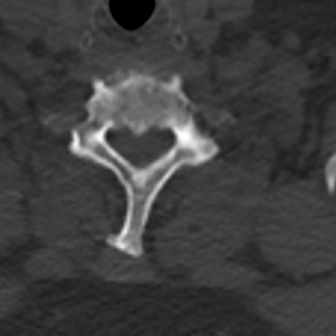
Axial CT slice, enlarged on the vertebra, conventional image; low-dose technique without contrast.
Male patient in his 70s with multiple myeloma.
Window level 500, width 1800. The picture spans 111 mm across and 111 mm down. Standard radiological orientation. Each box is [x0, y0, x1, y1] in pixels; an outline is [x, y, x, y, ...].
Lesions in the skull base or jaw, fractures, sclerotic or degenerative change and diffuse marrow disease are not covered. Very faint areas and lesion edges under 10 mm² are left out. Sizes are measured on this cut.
Cervical spine.
Level: C7.
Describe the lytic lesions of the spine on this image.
No lytic lesion was outlined on this cut.